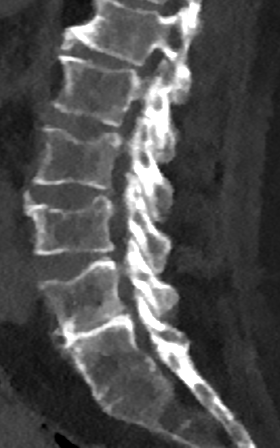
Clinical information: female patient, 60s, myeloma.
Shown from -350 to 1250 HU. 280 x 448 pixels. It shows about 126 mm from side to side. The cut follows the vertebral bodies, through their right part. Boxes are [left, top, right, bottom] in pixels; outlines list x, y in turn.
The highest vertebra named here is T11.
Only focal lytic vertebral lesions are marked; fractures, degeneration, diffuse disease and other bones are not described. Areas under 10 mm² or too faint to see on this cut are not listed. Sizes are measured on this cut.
Spine CT, sagittal reformat, virtual monoenergetic reconstruction at 40 keV; non-contrast, dual-layer spectral CT.
Levels shown: T11 to L5.
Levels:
T11: [150, 0, 201, 25]
T12: [63, 0, 192, 100]
L1: [54, 57, 175, 160]
L2: [34, 120, 171, 220]
L3: [25, 175, 169, 270]
L4: [41, 239, 178, 345]
L5: [71, 297, 188, 397]
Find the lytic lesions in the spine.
| Label | Size on this cut | Position |
|---|---|---|
| osteolytic lesion | 8 x 4 mm | [170, 31, 180, 47] |
| osteolytic lesion | 21 x 14 mm | outline [87, 277, 93, 277, 92, 283, 102, 291, 102, 301, 100, 305, 97, 307, 84, 306, 83, 310, 76, 311, 72, 315, 67, 316, 64, 311, 65, 298, 61, 291, 72, 293, 75, 291, 76, 285, 83, 288] |